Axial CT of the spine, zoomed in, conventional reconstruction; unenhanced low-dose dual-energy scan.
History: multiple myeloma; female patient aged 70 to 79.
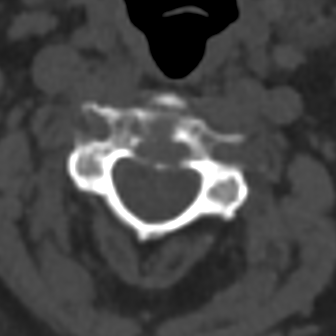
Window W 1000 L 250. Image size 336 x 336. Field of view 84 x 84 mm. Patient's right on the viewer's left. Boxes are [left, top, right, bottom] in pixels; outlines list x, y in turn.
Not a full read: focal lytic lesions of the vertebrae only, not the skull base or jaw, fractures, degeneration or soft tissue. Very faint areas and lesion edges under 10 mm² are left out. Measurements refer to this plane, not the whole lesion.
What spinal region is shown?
The slice lies in the cervical spine.
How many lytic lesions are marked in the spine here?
One focal osteolytic lesion.
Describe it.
- 1.6 x 0.9 cm focal osteolytic lesion, outline [135, 123, 154, 130, 166, 128, 167, 139, 184, 146, 188, 152, 171, 164, 140, 156, 138, 148, 144, 139, 131, 129].